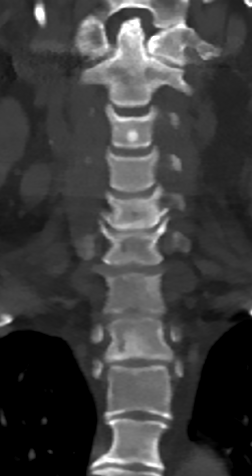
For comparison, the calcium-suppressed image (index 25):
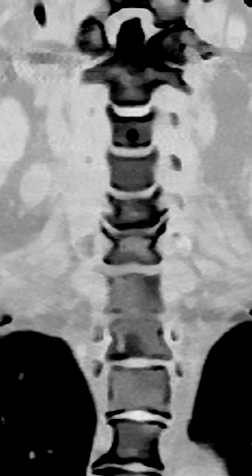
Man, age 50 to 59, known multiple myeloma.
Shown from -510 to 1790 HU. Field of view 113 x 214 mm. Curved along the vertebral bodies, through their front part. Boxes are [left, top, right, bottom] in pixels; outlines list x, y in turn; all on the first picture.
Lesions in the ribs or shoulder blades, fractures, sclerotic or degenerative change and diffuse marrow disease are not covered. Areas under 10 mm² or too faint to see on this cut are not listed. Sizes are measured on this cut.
First image: coronal CT reformat of the spine, virtual monoenergetic reconstruction at 40 keV; low-dose technique without contrast.
The image shows C1 to T4.
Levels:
C1: [77, 16, 219, 65]; C2: [82, 18, 191, 106]; C3: [105, 105, 176, 147]; C4: [107, 149, 180, 190]; C5: [104, 188, 184, 228]; C6: [79, 218, 189, 264]; C7: [104, 273, 164, 313]; T1: [104, 317, 172, 360]; T2: [105, 366, 172, 417]; T3: [94, 418, 165, 467]; T4: [95, 468, 158, 475]
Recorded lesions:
Lytic lesion, 9 by 4 mm, at [116, 331, 124, 350].
In all, one lytic lesion on this image.